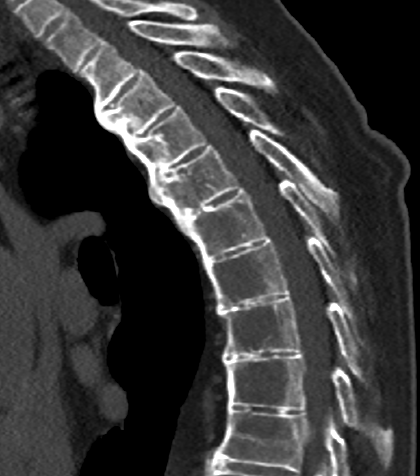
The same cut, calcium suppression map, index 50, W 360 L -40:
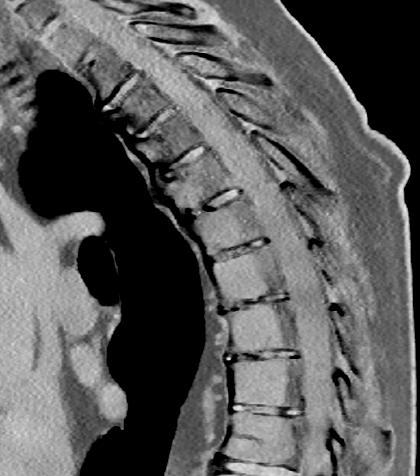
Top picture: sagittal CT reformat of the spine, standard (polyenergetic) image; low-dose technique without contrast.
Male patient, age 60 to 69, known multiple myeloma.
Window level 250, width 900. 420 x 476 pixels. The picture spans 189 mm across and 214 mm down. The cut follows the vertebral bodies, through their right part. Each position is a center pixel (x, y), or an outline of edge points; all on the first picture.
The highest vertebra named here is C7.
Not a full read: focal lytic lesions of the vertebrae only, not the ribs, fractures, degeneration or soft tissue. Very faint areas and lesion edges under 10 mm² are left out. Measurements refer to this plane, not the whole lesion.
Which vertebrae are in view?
The image shows C7 to T11.
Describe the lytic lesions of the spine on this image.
- 24 x 19 mm focal osteolytic lesion, in 2 parts (size of the first), outline (258, 307) (271, 307) (282, 341) (279, 345) (266, 345) (264, 342) (257, 349) (245, 349) (233, 334) (233, 319) (239, 311) (253, 310) and outline (243, 255) (252, 256) (258, 282) (262, 285) (262, 292) (257, 292) (249, 297) (236, 295) (234, 301) (229, 301) (226, 298) (230, 296) (222, 291) (214, 267).
- 25 x 19 mm focal osteolytic lesion, outline (258, 362) (282, 363) (286, 381) (284, 397) (279, 403) (253, 403) (243, 401) (237, 395) (237, 371) (249, 363).
- 19 x 10 mm focal osteolytic lesion, at center (257, 426).